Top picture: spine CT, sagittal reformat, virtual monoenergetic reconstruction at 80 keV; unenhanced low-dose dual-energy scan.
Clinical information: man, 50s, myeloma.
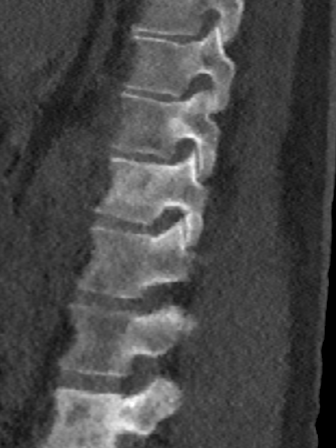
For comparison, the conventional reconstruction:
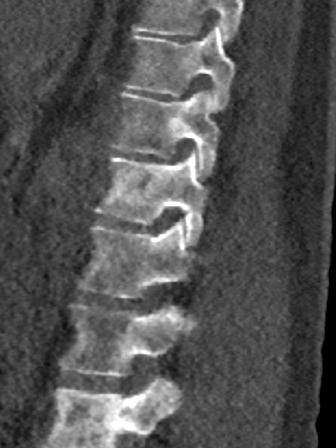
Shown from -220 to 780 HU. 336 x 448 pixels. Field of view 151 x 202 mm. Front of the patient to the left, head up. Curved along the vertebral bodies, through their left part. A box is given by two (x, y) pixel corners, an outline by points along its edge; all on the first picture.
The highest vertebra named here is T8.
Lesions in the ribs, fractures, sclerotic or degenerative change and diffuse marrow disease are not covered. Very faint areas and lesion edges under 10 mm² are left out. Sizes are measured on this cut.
Levels shown: T8 to L2.
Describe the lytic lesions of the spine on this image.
Focal lytic lesion, 6 x 3 mm, at (188, 11)-(200, 19).
Focal lytic lesion, 6 x 3 mm, at (149, 141)-(159, 148).
Focal lytic lesion, 6 x 3 mm, at (140, 177)-(148, 188).
Focal lytic lesion, 6 x 4 mm, at (93, 278)-(104, 289).
Focal lytic lesion, 6 x 5 mm, at (73, 407)-(85, 418).